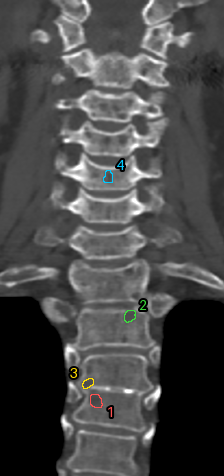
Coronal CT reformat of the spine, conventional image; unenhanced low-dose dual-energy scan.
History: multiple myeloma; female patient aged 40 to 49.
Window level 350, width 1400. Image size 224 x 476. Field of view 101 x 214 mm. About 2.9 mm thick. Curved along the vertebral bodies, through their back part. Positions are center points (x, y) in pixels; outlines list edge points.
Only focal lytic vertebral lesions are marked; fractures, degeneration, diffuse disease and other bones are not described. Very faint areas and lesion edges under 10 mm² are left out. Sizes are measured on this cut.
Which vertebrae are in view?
The image shows C1 to T5.
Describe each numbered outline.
1. Focal osteolytic lesion, 6 x 5 mm, at center (96, 400).
2. Focal osteolytic lesion, 6 x 4 mm, at center (129, 316).
3. Focal osteolytic lesion, 5 x 3 mm, at center (87, 383).
4. Focal osteolytic lesion, 5 x 3 mm, at center (107, 176).